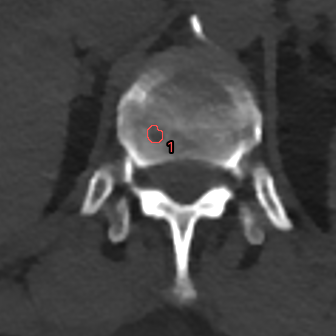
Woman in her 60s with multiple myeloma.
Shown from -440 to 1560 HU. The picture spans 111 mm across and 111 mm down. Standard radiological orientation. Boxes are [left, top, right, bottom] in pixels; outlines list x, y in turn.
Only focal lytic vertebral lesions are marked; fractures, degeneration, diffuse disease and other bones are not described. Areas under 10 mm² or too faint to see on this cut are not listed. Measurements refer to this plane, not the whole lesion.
Axial CT of the spine, zoomed in, 40 keV virtual monoenergetic image; low-dose, no contrast.
Thoracic spine.
The vertebra's cross-section is at [109, 74, 264, 297].
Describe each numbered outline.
1. 6 x 4 mm focal lytic lesion, at [148, 126, 161, 141].